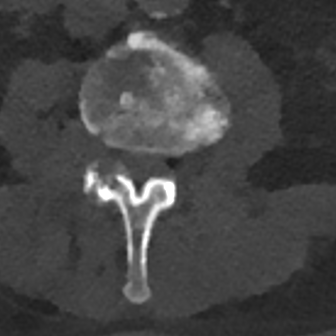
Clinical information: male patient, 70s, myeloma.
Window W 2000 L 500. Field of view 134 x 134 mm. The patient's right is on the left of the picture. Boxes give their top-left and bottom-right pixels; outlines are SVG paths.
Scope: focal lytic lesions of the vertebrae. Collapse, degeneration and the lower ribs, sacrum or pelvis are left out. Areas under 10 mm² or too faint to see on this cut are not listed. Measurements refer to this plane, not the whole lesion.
Transverse CT image centered on the spine, 40 keV virtual monoenergetic image; unenhanced low-dose dual-energy scan.
Lumbar spine.
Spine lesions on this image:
25 x 16 mm focal lytic lesion, at x1=104 y1=51 x2=152 y2=100.
Summary: one focal lytic lesion.